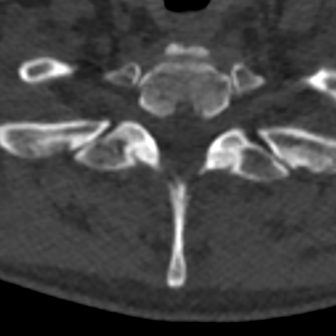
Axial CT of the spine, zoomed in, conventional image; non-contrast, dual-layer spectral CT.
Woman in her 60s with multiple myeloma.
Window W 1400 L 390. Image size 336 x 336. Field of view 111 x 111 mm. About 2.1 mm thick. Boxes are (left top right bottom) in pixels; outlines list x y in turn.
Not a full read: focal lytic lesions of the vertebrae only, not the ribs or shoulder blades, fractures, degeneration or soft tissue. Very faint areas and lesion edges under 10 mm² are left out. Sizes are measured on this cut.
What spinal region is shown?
Region: cervical and thoracic spine.
Levels in the slice: C7, T1 and T2.
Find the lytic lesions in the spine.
No lytic lesion is recorded on this cut.